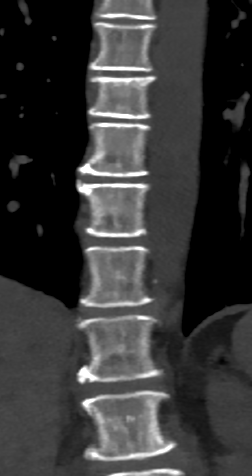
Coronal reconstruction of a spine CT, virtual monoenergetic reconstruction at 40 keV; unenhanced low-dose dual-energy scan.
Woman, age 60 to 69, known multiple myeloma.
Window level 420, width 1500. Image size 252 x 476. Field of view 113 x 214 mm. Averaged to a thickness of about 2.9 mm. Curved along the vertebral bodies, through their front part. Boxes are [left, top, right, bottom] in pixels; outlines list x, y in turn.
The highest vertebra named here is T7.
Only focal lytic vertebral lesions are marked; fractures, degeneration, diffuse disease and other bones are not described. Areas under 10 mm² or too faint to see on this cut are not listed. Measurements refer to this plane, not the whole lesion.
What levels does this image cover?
Levels shown: T7 to L3.
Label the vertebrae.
T7: [98, 0, 154, 18]
T8: [90, 24, 154, 69]
T9: [90, 77, 153, 118]
T10: [79, 124, 147, 176]
T11: [79, 184, 147, 237]
T12: [81, 247, 150, 306]
L1: [79, 316, 158, 381]
L2: [83, 392, 173, 459]
L3: [108, 468, 182, 475]
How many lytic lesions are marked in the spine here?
Four focal osteolytic lesions.
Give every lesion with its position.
0.6 x 0.4 cm focal osteolytic lesion, at [112, 31, 121, 42].
0.5 x 0.3 cm focal osteolytic lesion, at [105, 155, 115, 162].
0.7 x 0.5 cm focal osteolytic lesion, at [101, 215, 113, 228].
0.6 x 0.5 cm focal osteolytic lesion, at [94, 328, 104, 341].